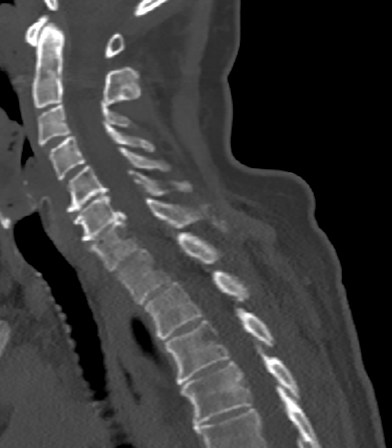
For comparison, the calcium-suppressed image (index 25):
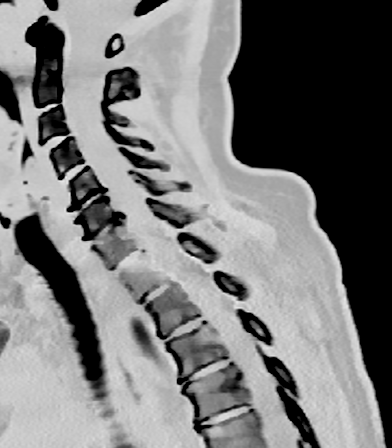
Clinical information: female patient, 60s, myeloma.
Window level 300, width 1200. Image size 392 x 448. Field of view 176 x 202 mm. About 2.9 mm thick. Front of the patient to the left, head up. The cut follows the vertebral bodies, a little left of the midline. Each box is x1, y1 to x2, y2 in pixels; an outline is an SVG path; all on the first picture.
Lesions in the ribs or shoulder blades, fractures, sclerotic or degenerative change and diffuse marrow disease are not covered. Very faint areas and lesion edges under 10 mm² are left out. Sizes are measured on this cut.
First image: sagittal CT reformat of the spine, virtual monoenergetic reconstruction at 80 keV; unenhanced low-dose dual-energy scan.
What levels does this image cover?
Levels shown: C1 to T5.
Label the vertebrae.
C1: x1=25 y1=16 x2=122 y2=56
C2: x1=32 y1=27 x2=139 y2=107
C3: x1=38 y1=104 x2=131 y2=144
C4: x1=49 y1=125 x2=154 y2=179
C5: x1=67 y1=148 x2=169 y2=211
C6: x1=74 y1=171 x2=191 y2=241
C7: x1=91 y1=199 x2=196 y2=270
T1: x1=119 y1=233 x2=218 y2=303
T2: x1=145 y1=271 x2=246 y2=338
T3: x1=166 y1=309 x2=272 y2=383
T4: x1=182 y1=347 x2=297 y2=425
T5: x1=195 y1=388 x2=320 y2=447
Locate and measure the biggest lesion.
- Lytic lesion, 5 x 4 mm, at x1=203 y1=330 x2=213 y2=339.